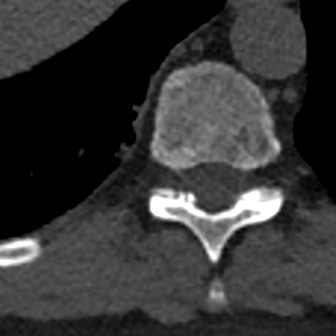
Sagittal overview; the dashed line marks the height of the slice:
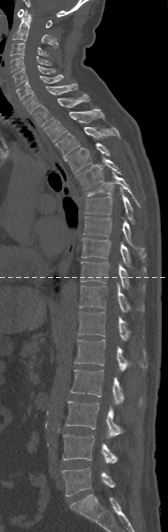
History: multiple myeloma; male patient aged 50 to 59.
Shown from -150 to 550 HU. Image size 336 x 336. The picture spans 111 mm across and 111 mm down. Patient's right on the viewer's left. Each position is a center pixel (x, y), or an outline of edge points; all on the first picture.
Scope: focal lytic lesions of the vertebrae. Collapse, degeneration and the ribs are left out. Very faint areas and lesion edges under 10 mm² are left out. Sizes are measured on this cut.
First image: axial CT slice, enlarged on the vertebra, virtual monoenergetic reconstruction at 80 keV; low-dose technique without contrast.
The slice cuts parts of T10 and T11.
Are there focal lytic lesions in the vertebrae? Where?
- 6 by 4 mm focal osteolytic lesion, at center (242, 136).
- 6 by 4 mm focal osteolytic lesion, at center (261, 146).